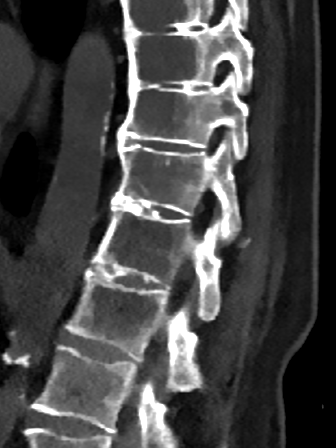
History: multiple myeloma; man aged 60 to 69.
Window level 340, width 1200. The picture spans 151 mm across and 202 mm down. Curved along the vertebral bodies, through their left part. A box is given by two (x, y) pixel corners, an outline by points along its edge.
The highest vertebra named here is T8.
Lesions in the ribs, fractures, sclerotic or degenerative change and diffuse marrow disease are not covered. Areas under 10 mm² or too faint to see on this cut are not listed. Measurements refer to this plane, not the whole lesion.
Spine CT, sagittal reformat, monoenergetic 40 keV image; non-contrast, dual-layer spectral CT.
The image shows T8 to L3.
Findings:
Lytic lesion, partly visible, outline (131, 0) (182, 0) (186, 6) (185, 19) (175, 19) (166, 26) (136, 26) (135, 20) (131, 16). 3.0 x 2.1 cm lytic lesion, outline (150, 35) (182, 36) (195, 44) (193, 77) (160, 82) (142, 81) (137, 76) (140, 67) (135, 53) (140, 39). 2.3 x 1.8 cm lytic lesion, outline (151, 89) (175, 93) (171, 122) (177, 125) (173, 130) (166, 128) (157, 130) (155, 127) (142, 126) (137, 121) (135, 117) (137, 97) (141, 91). 0.6 x 0.4 cm lytic lesion, at (222, 101)-(232, 110). Lytic lesion, 3.2 x 2.2 cm, outline (141, 150) (165, 156) (166, 165) (170, 163) (170, 156) (184, 164) (195, 164) (198, 166) (195, 174) (199, 178) (180, 183) (177, 203) (147, 199) (131, 187) (135, 182) (131, 168) (136, 154). Lytic lesion, 3.4 x 2.4 cm, outline (125, 212) (138, 220) (169, 226) (171, 246) (165, 251) (165, 257) (170, 267) (164, 276) (122, 265) (109, 250) (116, 227). 3.1 x 2.4 cm lytic lesion, outline (97, 285) (112, 288) (114, 292) (120, 290) (136, 292) (140, 296) (153, 296) (158, 307) (154, 318) (145, 320) (132, 338) (125, 335) (108, 339) (107, 331) (97, 329) (94, 325) (92, 289).
In all, seven lytic lesions on this image.